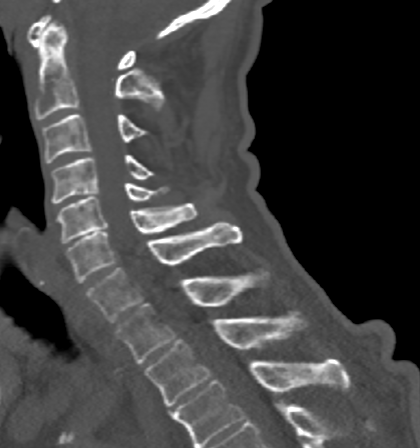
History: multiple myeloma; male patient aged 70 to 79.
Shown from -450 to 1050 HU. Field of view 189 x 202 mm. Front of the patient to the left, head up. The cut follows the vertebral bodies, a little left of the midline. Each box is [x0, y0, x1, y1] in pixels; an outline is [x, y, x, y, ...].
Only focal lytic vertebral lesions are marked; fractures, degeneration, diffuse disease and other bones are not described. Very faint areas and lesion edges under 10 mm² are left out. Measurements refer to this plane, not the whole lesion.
Sagittal CT reformat of the spine, conventional reconstruction; low-dose, no contrast.
Levels shown: C1 to T4.
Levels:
C1: [27, 15, 135, 69]
C2: [34, 22, 163, 119]
C3: [42, 114, 145, 162]
C4: [51, 155, 151, 203]
C5: [58, 183, 165, 242]
C6: [66, 202, 196, 281]
C7: [86, 222, 241, 322]
T1: [116, 276, 263, 362]
T2: [144, 315, 304, 405]
T3: [171, 360, 350, 447]
T4: [209, 404, 330, 447]
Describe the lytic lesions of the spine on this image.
- Lytic lesion, 19 x 6 mm, outline [53, 74, 57, 74, 57, 76, 51, 79, 52, 87, 50, 89, 54, 100, 41, 112, 39, 107, 40, 100, 45, 92, 45, 77].
- Lytic lesion, 12 x 4 mm, at [73, 248, 85, 274].